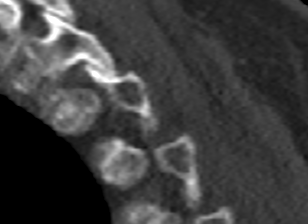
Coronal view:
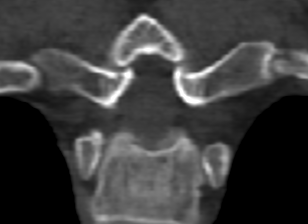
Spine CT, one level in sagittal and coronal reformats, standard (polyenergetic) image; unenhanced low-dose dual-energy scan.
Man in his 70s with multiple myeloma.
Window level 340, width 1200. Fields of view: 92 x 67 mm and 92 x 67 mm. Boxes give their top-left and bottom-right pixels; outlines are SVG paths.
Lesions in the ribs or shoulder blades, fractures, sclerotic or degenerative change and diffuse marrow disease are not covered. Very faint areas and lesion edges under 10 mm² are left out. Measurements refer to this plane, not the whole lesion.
The pictures show the cervical and thoracic spine.
The pictures are centered on T2. Also in view: C7, T1, T3 and T4.
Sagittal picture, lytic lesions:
Osteolytic lesion, 6 mm, at x1=119 y1=85 x2=133 y2=103.
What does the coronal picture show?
Osteolytic lesion, 6 mm, at x1=81 y1=75 x2=97 y2=92.
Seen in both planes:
The lesion at x1=119 y1=85 x2=133 y2=103 (sagittal) is the one at x1=81 y1=75 x2=97 y2=92 (coronal): 4 mm front to back, 5 mm side to side, 6 mm tall.